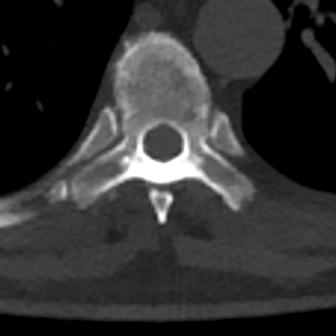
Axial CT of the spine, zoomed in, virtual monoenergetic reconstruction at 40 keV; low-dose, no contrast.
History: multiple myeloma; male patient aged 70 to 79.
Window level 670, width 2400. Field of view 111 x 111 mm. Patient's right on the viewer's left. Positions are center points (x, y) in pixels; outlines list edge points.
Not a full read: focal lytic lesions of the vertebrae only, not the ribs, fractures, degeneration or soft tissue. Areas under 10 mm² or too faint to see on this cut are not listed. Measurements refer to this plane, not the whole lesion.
The slice lies in the thoracic spine.
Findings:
No lytic lesion was outlined on this cut.